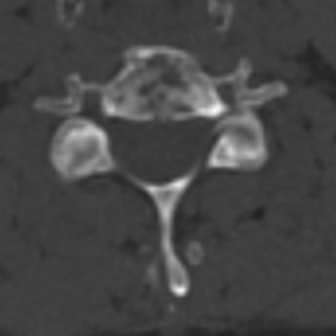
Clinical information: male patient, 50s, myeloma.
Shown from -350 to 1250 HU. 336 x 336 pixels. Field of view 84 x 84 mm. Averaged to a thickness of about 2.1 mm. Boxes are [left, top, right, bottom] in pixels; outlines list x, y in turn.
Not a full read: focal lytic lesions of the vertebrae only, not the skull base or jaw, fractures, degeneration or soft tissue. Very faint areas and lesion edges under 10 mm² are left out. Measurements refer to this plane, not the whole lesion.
Spine CT, axial close-up, conventional reconstruction; non-contrast, dual-layer spectral CT.
Region: cervical spine.
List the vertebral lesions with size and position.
Focal osteolytic lesion, 10 x 5 mm, outline [151, 58, 163, 58, 179, 73, 180, 82, 164, 84, 162, 72, 147, 67].
Total: one focal osteolytic lesion.